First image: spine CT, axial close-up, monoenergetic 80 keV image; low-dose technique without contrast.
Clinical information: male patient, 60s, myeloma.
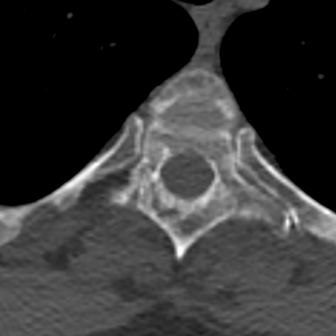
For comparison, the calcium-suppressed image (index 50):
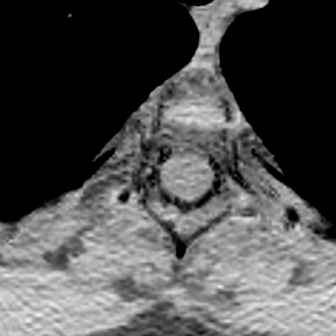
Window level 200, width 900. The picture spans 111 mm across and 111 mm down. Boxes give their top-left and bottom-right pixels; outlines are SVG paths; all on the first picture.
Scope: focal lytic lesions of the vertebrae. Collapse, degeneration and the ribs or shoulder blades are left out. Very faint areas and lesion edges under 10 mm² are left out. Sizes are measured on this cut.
Thoracic spine.
Vertebra: x1=110 y1=120 x2=288 y2=257.
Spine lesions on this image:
No focal lytic lesion is marked on this image.